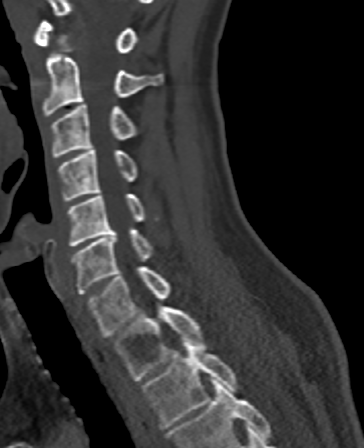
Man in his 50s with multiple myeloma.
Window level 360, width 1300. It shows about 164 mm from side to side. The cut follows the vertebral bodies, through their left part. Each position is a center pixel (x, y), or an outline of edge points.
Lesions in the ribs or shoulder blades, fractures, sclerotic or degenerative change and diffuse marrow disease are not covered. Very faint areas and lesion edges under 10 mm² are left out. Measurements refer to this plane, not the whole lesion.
Spine CT, sagittal reformat, standard (polyenergetic) image; low-dose technique without contrast.
Vertebrae in view: C1 to T4.
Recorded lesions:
5 mm osteolytic lesion, at center (63, 126).
4 mm osteolytic lesion, at center (97, 250).
16 mm osteolytic lesion, at center (141, 348).
6 mm osteolytic lesion, at center (197, 394).